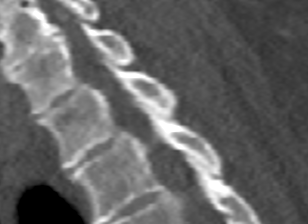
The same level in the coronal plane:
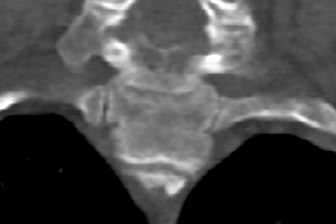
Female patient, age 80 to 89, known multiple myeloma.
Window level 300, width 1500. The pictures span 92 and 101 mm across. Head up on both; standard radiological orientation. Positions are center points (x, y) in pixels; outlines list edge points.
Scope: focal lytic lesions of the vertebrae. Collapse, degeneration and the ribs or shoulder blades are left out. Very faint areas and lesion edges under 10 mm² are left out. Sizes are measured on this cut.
Two enlarged CT reformats of a vertebra, sagittal then coronal, conventional reconstruction; low-dose technique without contrast.
Region: cervical and thoracic spine.
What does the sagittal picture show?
No focal lytic lesion is marked on this image.
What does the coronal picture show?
No lytic lesion is recorded on this cut.